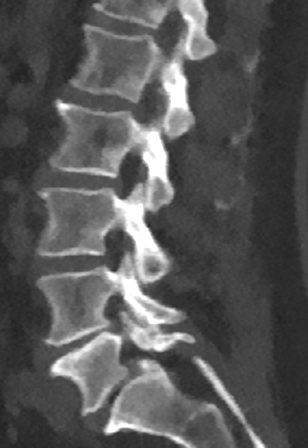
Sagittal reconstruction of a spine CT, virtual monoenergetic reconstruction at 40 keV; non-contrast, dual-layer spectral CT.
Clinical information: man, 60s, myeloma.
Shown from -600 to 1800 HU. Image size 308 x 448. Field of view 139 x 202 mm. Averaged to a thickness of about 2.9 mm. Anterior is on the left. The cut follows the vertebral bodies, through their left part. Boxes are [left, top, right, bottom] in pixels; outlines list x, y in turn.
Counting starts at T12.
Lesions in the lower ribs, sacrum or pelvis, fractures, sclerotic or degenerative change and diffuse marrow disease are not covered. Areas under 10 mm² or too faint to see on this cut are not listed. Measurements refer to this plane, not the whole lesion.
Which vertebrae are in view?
Levels shown: T12 to L5.
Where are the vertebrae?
T12: [93, 0, 255, 66]
L1: [71, 26, 194, 136]
L2: [50, 101, 172, 212]
L3: [37, 184, 168, 283]
L4: [37, 256, 185, 344]
L5: [52, 313, 144, 413]
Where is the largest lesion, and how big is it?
12 by 7 mm osteolytic lesion, at [92, 124, 107, 150].
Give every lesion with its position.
- 10 by 6 mm osteolytic lesion, at [100, 68, 116, 86].
- 12 by 7 mm osteolytic lesion, at [92, 124, 107, 150].